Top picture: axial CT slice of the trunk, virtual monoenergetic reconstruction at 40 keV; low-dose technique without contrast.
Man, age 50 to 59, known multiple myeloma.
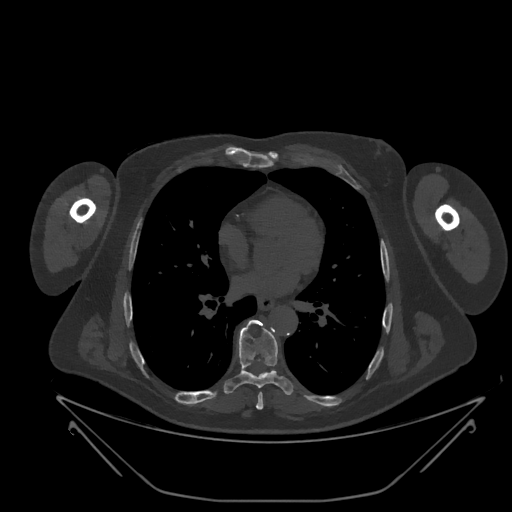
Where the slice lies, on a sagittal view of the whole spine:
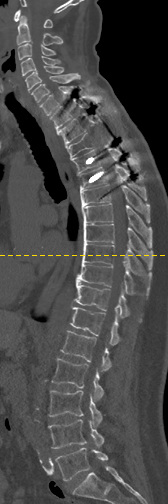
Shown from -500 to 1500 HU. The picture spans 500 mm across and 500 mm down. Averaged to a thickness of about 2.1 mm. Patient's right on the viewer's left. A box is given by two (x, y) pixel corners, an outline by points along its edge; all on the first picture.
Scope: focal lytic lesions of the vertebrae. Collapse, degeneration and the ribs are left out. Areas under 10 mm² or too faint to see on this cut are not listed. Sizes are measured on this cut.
The slice cuts parts of T8 and T9.
Spine lesions on this image:
15 mm osteolytic lesion, in 2 parts (size of the first), (248, 324)-(262, 337) and (245, 338)-(253, 343).
5 mm osteolytic lesion, at (246, 359)-(250, 361).
11 mm osteolytic lesion, at (254, 354)-(264, 360).